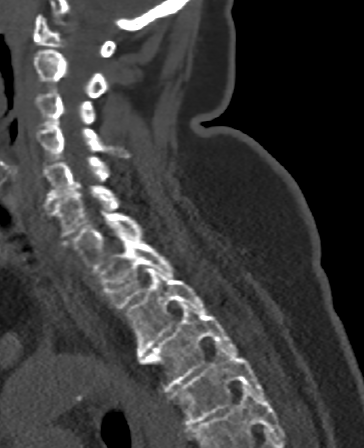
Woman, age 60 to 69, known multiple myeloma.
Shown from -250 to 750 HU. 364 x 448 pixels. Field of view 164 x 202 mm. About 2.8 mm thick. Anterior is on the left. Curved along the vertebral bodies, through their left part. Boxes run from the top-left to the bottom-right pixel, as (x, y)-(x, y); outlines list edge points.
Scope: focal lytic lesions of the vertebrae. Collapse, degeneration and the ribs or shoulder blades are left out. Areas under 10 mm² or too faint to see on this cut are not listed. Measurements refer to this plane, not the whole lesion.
Sagittal reconstruction of a spine CT, conventional image; unenhanced low-dose dual-energy scan.
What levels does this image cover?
The image shows C1 to T5.
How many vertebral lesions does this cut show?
Three osteolytic lesions.
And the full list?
- 6 by 4 mm osteolytic lesion, at (43, 98)-(54, 107).
- 5 by 4 mm osteolytic lesion, at (85, 250)-(95, 259).
- 17 by 12 mm osteolytic lesion, outline (203, 378) (217, 390) (216, 397) (212, 402) (214, 406) (205, 406) (198, 414) (195, 414) (192, 409) (196, 401) (190, 389) (196, 387); mean about 100 HU.